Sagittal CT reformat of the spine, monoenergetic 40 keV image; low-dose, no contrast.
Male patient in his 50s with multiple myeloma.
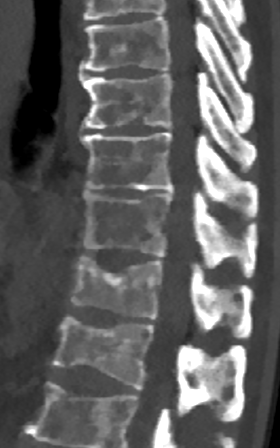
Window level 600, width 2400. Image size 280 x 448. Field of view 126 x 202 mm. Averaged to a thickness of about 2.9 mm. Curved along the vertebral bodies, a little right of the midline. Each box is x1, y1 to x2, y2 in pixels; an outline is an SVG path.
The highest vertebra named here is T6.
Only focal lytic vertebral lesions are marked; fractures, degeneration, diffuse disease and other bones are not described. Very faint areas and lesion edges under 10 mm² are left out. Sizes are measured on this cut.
Vertebrae in view: T6 to L2.
Vertebrae:
T6: x1=225 y1=0 x2=243 y2=23; T7: x1=84 y1=0 x2=250 y2=79; T8: x1=81 y1=17 x2=252 y2=131; T9: x1=82 y1=73 x2=256 y2=168; T10: x1=84 y1=132 x2=256 y2=215; T11: x1=84 y1=192 x2=256 y2=276; T12: x1=71 y1=257 x2=252 y2=337; L1: x1=53 y1=317 x2=245 y2=420; L2: x1=24 y1=383 x2=233 y2=447
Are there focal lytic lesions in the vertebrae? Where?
Osteolytic lesion, 17 x 12 mm, seen as 2 separate areas, of which the first was measured, outline M139 32H143L154 38L159 50L158 53L156 54L155 51L148 46L142 51V57L139 60L124 59L130 55V50L127 45L128 41L135 38Z and x1=94 y1=33 x2=121 y2=60. 19 x 9 mm osteolytic lesion, seen as 2 separate areas, of which the first was measured, outline M152 90L159 94L158 103L153 106H139L137 108H132L128 112H122L120 105L124 93H131L133 96L129 101L131 105H141L142 104L139 102L141 100H147L150 103L154 102L150 95Z and x1=102 y1=105 x2=120 y2=124. Osteolytic lesion, 23 x 17 mm, seen as 3 separate areas, of which the first was measured, x1=94 y1=141 x2=132 y2=184, x1=139 y1=142 x2=167 y2=161 and x1=131 y1=162 x2=150 y2=181. Osteolytic lesion, 30 x 19 mm, outline M97 201L119 206L122 204L135 205L144 219L142 227L150 237L141 240L139 233L132 232L131 236L124 239L119 235V231L110 228L104 241L97 242L98 221L94 212V204Z. Osteolytic lesion, 5 x 2 mm, at x1=84 y1=269 x2=89 y2=279. 17 x 8 mm osteolytic lesion, outline M70 329H72L76 337H82L83 340L69 349L70 352L67 355L71 356L72 359L69 365H65L62 353L66 352L65 345L72 344L67 341V337L70 335Z. 6 x 6 mm osteolytic lesion, at x1=221 y1=387 x2=233 y2=399. Osteolytic lesion, 15 x 10 mm, seen as 2 separate areas, of which the first was measured, outline M78 402L89 407L88 413L91 421L90 423L77 424L79 416L75 415V410L62 407L69 403L76 404Z and x1=44 y1=420 x2=60 y2=437. Partly visible osteolytic lesion, seen as 2 separate areas, x1=105 y1=438 x2=120 y2=447 and x1=115 y1=404 x2=125 y2=415.
Total: nine osteolytic lesions.